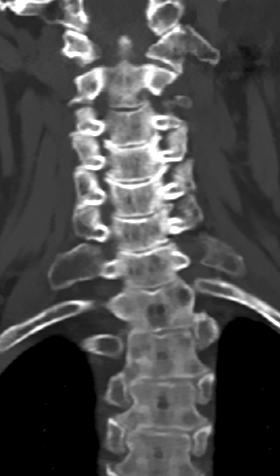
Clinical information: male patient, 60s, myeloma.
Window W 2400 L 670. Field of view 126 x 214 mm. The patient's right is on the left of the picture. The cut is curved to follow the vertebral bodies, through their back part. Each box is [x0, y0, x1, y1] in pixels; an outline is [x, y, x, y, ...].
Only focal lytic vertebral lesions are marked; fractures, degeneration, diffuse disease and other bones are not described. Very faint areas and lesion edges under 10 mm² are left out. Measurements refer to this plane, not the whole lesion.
Coronal reconstruction of a spine CT, monoenergetic 40 keV image; low-dose technique without contrast.
Vertebrae in view: C1 to T4.
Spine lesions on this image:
| Finding | Size | Location |
|---|---|---|
| osteolytic lesion | 10 by 6 mm | [151, 306, 164, 325] |
| osteolytic lesion | 6 by 5 mm | [178, 289, 189, 302] |